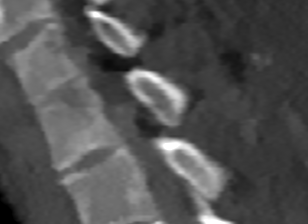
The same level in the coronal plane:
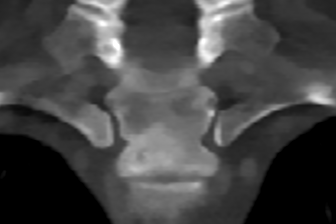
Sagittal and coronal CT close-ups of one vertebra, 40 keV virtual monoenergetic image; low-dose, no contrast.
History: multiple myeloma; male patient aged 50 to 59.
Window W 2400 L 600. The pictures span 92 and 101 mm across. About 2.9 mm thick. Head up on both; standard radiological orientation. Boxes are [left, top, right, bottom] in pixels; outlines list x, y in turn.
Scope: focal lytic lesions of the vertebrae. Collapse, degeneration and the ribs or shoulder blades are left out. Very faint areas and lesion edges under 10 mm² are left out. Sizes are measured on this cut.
Cervical and thoracic spine.
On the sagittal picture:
9 mm focal lytic lesion, at [60, 88, 85, 108].
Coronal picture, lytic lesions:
11 mm focal lytic lesion, at [125, 95, 148, 127]. 10 mm focal lytic lesion, at [171, 96, 204, 117].
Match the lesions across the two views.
The lesion at [60, 88, 85, 108] (sagittal) is the one at [171, 96, 204, 117] (coronal): 8 mm front to back, 10 mm side to side, 6 mm tall.